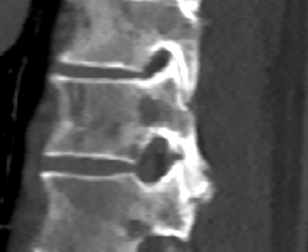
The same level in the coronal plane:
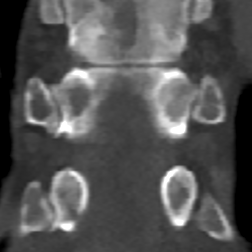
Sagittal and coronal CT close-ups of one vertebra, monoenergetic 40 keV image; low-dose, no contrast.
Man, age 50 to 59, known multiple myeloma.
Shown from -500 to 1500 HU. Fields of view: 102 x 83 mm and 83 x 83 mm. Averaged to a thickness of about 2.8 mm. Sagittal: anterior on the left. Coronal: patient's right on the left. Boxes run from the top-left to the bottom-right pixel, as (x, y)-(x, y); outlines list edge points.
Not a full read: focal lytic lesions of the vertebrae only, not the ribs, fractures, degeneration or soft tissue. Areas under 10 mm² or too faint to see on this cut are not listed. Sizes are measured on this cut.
Region: thoracic spine.
The pictures are centered on T11. Also in view: T10 and T12.
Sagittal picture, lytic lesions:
1.3 x 0.4 cm focal osteolytic lesion, in 2 parts (size of the first), (71, 86)-(84, 126) and (107, 122)-(119, 135). Focal osteolytic lesion, 0.8 x 0.5 cm, at (116, 144)-(137, 158). 0.9 x 0.7 cm focal osteolytic lesion, at (138, 97)-(159, 124). 0.8 x 0.6 cm focal osteolytic lesion, at (127, 220)-(148, 237).
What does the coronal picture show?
Partly shown focal osteolytic lesion, at (114, 0)-(135, 47). 1.0 x 0.7 cm focal osteolytic lesion, at (69, 85)-(91, 114). 0.5 x 0.3 cm focal osteolytic lesion, at (69, 210)-(82, 222).
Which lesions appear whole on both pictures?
Sagittal (138, 97)-(159, 124) matches coronal (69, 85)-(91, 114); AP 7 mm, transverse 7 mm, craniocaudal 10 mm.
The lesion at (127, 220)-(148, 237) (sagittal) is the one at (69, 210)-(82, 222) (coronal): 7 mm front to back, 4 mm side to side, 6 mm tall.